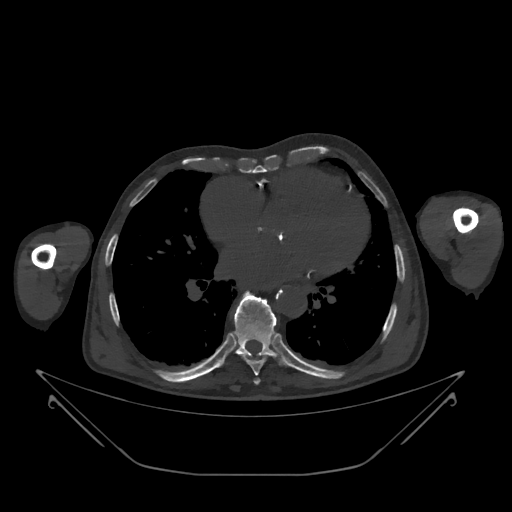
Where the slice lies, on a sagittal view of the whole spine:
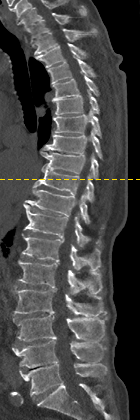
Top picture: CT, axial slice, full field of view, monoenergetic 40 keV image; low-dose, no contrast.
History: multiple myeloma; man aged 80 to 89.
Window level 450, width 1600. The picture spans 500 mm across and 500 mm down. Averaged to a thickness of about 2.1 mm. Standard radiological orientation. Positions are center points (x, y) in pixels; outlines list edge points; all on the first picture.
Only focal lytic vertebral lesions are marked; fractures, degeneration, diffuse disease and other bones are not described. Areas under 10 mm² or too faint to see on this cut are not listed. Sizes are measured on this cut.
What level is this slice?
Levels in the slice: T8 and T9.
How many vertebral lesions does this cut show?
No lytic lesion was outlined on this cut.